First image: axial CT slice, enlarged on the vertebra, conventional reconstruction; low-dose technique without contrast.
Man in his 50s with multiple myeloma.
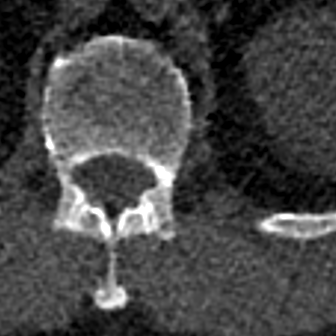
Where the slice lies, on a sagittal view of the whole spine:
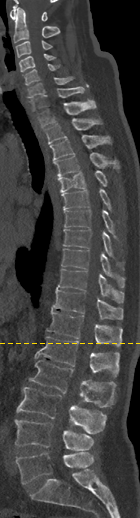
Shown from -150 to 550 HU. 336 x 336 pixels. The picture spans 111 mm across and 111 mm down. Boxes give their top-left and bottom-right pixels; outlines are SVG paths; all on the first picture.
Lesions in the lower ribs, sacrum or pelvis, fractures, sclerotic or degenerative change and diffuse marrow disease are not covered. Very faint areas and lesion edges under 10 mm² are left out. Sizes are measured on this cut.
Levels in the slice: T12 and L1.
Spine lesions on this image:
No lytic lesion was outlined on this cut.